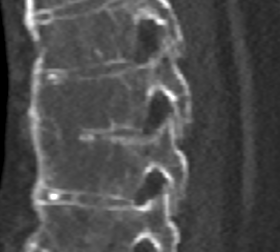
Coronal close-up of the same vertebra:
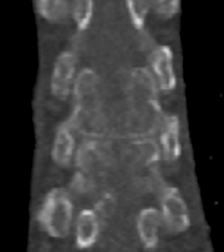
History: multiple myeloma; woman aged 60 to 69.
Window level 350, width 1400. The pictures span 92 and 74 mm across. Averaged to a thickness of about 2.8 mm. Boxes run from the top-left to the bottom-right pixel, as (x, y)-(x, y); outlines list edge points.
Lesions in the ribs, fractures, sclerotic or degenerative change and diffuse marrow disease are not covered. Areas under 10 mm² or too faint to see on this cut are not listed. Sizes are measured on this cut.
Sagittal and coronal CT close-ups of one vertebra, conventional image; low-dose technique without contrast.
Thoracic spine.
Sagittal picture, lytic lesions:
33 by 17 mm focal osteolytic lesion, in 2 parts (size of the first), outline (46, 120) (54, 129) (53, 136) (58, 145) (63, 145) (66, 140) (83, 143) (89, 150) (103, 145) (109, 159) (119, 152) (132, 167) (126, 168) (120, 177) (101, 173) (96, 188) (92, 190) (68, 185) (66, 178) (55, 169) (42, 144) (47, 129) and outline (71, 81) (87, 82) (98, 87) (108, 86) (111, 89) (105, 111) (106, 124) (64, 126) (44, 113) (42, 92) (51, 88) (58, 93) (61, 86); about 50 HU inside. 15 by 12 mm focal osteolytic lesion, at (50, 207)-(90, 244); about 40 HU inside.
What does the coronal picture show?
5 by 4 mm focal osteolytic lesion, at (89, 161)-(103, 172). Focal osteolytic lesion, 5 by 4 mm, at (135, 166)-(148, 177).